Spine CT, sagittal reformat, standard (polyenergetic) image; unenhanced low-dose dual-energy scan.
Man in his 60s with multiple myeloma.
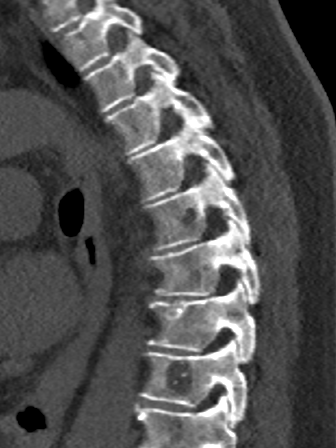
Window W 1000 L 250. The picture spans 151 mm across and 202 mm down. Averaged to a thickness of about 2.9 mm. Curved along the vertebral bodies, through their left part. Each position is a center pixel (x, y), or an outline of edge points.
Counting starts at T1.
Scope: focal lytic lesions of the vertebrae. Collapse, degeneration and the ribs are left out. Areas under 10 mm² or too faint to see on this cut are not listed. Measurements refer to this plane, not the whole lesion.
Vertebrae in view: T1 to T10.
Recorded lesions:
8 x 5 mm focal osteolytic lesion, at center (189, 216). Focal osteolytic lesion, 5 x 5 mm, at center (195, 276). 16 x 12 mm focal osteolytic lesion, at center (178, 378).
In all, three focal osteolytic lesions on this image. The largest measures 16 x 12 mm.